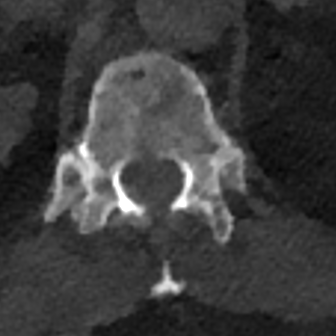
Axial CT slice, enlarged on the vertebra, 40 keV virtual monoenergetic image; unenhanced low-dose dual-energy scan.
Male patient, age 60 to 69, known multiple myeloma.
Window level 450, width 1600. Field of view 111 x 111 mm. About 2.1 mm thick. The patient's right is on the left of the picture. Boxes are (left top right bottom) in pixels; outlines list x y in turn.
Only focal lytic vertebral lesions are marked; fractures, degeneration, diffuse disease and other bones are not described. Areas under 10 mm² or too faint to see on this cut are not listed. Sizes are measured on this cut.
The slice lies in the thoracic spine.
Lesions:
0.5 x 0.3 cm osteolytic lesion, at (131 69 144 79).
1.2 x 0.5 cm osteolytic lesion, outline (173 86 179 86 182 89 179 99 174 101 170 108 155 113 160 96).